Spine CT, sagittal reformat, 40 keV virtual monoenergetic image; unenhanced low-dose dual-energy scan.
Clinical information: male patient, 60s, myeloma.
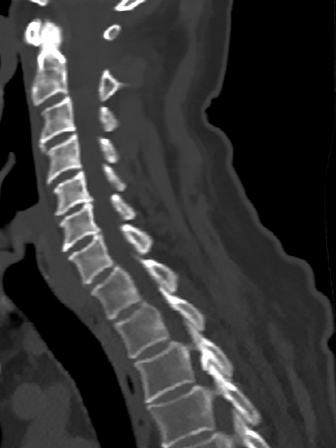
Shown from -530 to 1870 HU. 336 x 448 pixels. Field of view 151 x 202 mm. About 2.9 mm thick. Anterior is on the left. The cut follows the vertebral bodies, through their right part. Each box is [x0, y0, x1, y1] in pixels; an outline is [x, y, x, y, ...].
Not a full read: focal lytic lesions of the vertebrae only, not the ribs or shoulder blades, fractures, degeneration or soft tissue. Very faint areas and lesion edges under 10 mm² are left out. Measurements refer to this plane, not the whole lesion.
Vertebrae in view: C1 to T5.
Vertebrae:
C1: [25, 19, 120, 45]; C2: [31, 23, 120, 103]; C3: [40, 97, 118, 148]; C4: [46, 134, 116, 182]; C5: [55, 166, 124, 214]; C6: [60, 194, 133, 250]; C7: [70, 225, 152, 282]; T1: [91, 260, 176, 318]; T2: [115, 288, 204, 358]; T3: [134, 325, 232, 402]; T4: [148, 360, 260, 447]; T5: [184, 414, 268, 447]
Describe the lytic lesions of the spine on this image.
No lytic lesion is recorded on this cut.